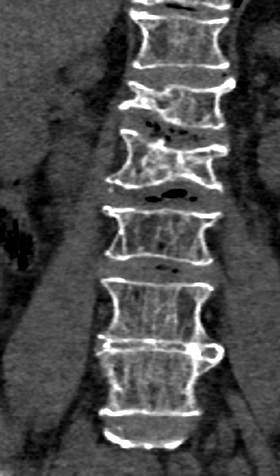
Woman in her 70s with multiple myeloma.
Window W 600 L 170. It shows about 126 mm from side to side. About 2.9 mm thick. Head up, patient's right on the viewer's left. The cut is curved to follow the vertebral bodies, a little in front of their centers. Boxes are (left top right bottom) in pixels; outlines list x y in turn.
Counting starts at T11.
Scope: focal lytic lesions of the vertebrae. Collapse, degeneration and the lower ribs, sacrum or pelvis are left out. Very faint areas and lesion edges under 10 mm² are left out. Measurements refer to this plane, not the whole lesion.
Coronal CT reformat of the spine, standard (polyenergetic) image; unenhanced low-dose dual-energy scan.
Vertebrae in view: T11 to L5.
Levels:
T11: (133 0 229 7); T12: (131 12 228 68); L1: (120 80 234 128); L2: (106 129 228 189); L3: (105 208 219 264); L4: (99 279 220 350); L5: (99 347 221 415)
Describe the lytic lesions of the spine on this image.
[{"label": "focal lytic lesion", "size": "17 x 9 mm", "location": "(150 22 170 58)"},
{"label": "focal lytic lesion", "size": "6 x 4 mm", "location": "(157 100 169 108)"},
{"label": "focal lytic lesion", "size": "14 x 8 mm", "location": "(194 94 213 121)"},
{"label": "focal lytic lesion", "size": "17 x 8 mm", "location": "(131 145 147 182)"},
{"label": "focal lytic lesion", "size": "8 x 5 mm", "location": "seen as 2 separate areas, of which the first was measured, (194 165 210 178) and (155 170 165 178)"},
{"label": "focal lytic lesion", "size": "21 x 15 mm", "location": "seen as 5 separate areas, of which the first was measured, (125 214 160 252), (177 227 195 245), (155 231 169 252), (166 215 180 225) and (115 239 121 251)"},
{"label": "focal lytic lesion", "size": "24 x 8 mm", "location": "seen as 2 separate areas, of which the first was measured, (177 288 195 340) and (133 287 141 297)"},
{"label": "focal lytic lesion", "size": "9 x 4 mm", "location": "(114 360 123 379)"},
{"label": "focal lytic lesion", "size": "7 x 5 mm", "location": "(127 390 138 404)"}]